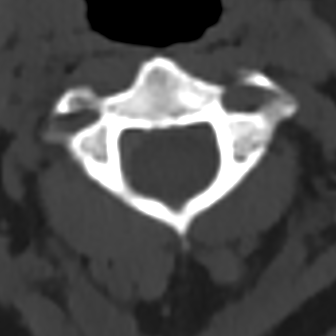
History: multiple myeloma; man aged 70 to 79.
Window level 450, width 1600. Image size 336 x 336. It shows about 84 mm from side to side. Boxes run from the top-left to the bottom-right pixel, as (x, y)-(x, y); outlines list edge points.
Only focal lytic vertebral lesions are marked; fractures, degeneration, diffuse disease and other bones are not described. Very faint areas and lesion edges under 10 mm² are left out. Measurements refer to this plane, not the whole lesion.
Axial CT of the spine, zoomed in, monoenergetic 40 keV image; non-contrast, dual-layer spectral CT.
The slice passes through C2.
Findings:
No focal lytic lesion is marked on this image.